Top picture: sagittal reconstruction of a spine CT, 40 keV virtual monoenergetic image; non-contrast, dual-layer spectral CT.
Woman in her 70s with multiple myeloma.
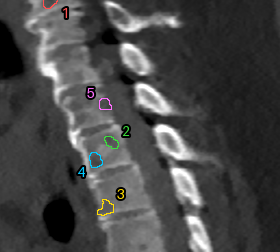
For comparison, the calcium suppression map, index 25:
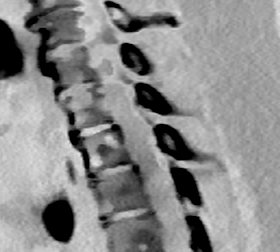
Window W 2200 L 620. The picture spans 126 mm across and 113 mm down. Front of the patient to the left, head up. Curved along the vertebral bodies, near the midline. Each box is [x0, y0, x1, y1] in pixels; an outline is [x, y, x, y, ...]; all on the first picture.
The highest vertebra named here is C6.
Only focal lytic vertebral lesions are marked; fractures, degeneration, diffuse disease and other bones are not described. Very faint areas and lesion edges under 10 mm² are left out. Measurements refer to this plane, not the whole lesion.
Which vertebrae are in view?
The image shows C6 to T5.
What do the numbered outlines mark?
1. Lytic lesion, partly visible, at [44, 0, 56, 7].
2. Lytic lesion, 0.7 x 0.4 cm, at [105, 137, 117, 147].
3. Lytic lesion, 0.8 x 0.6 cm, at [98, 200, 112, 214].
4. Lytic lesion, 0.6 x 0.5 cm, at [90, 153, 101, 166].
5. Lytic lesion, 0.6 x 0.4 cm, at [100, 99, 110, 108].